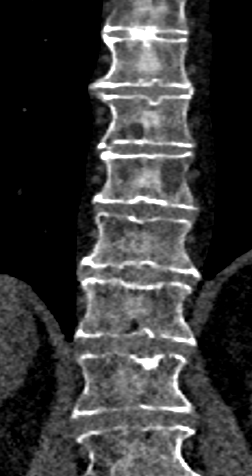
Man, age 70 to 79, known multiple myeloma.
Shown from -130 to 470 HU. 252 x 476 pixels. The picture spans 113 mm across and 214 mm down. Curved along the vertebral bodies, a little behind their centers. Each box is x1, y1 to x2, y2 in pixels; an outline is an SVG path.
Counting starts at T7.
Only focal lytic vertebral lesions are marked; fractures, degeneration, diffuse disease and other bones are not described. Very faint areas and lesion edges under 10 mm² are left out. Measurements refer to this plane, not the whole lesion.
Coronal reconstruction of a spine CT, standard (polyenergetic) image; low-dose, no contrast.
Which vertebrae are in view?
Vertebrae in view: T7 to L2.
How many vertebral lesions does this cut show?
Seven focal lytic lesions.
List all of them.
- Partly shown focal lytic lesion, at x1=111 y1=0 x2=132 y2=25.
- Partly shown focal lytic lesion, at x1=165 y1=0 x2=178 y2=27.
- 11 by 7 mm focal lytic lesion, at x1=119 y1=123 x2=142 y2=138.
- 7 by 5 mm focal lytic lesion, at x1=119 y1=166 x2=129 y2=181.
- 16 by 12 mm focal lytic lesion, at x1=161 y1=160 x2=186 y2=195.
- 7 by 2 mm focal lytic lesion, in 2 parts (size of the first), x1=128 y1=224 x2=142 y2=229 and x1=115 y1=223 x2=123 y2=231.
- Partly shown focal lytic lesion, in 3 parts, x1=93 y1=452 x2=110 y2=475, x1=89 y1=435 x2=105 y2=445 and x1=109 y1=453 x2=118 y2=461.